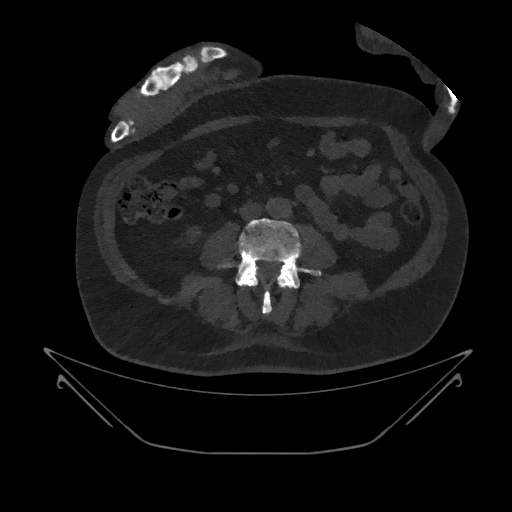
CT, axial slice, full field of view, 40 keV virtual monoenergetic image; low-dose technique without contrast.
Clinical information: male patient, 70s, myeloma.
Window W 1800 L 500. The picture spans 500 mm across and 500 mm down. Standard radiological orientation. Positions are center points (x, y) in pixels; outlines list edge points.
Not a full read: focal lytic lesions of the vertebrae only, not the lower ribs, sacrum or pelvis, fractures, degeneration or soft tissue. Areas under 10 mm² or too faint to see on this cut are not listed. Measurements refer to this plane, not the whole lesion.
Lumbar spine.
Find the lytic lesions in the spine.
No focal lytic lesion is marked on this image.